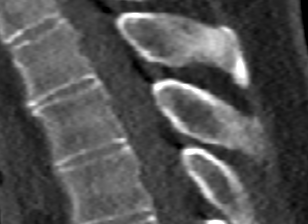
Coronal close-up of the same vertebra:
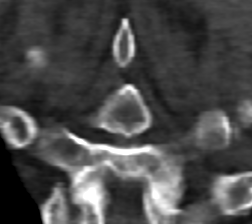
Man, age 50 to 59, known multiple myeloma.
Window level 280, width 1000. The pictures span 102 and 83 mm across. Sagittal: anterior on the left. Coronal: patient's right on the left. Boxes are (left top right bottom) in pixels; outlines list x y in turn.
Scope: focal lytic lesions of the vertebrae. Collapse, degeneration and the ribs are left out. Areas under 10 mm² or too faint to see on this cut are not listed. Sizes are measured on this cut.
Two enlarged CT reformats of a vertebra, sagittal then coronal, conventional image; non-contrast, dual-layer spectral CT.
Region: thoracic spine.
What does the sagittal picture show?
16 x 7 mm focal osteolytic lesion, outline (192 104 197 104 209 113 209 120 217 128 215 131 206 132 199 126 183 120 176 106).
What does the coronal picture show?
Focal osteolytic lesion, 10 x 7 mm, at (113 105 142 125).
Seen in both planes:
Sagittal (176 104 217 132) matches coronal (113 105 142 125); AP 14 mm, transverse 10 mm, craniocaudal 9 mm.